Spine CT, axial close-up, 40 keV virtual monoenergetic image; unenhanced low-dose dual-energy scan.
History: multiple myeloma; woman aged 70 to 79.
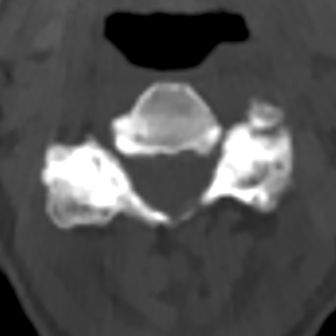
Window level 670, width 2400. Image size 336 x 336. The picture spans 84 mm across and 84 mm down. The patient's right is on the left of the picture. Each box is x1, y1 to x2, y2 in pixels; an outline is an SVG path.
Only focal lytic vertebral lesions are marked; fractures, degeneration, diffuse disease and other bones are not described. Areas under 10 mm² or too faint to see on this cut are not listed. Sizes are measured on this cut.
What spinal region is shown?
Region: cervical spine.
Vertebra: x1=46 y1=79 x2=291 y2=227.
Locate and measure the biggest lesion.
No lytic lesion is recorded on this cut.